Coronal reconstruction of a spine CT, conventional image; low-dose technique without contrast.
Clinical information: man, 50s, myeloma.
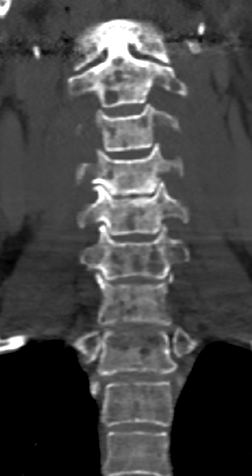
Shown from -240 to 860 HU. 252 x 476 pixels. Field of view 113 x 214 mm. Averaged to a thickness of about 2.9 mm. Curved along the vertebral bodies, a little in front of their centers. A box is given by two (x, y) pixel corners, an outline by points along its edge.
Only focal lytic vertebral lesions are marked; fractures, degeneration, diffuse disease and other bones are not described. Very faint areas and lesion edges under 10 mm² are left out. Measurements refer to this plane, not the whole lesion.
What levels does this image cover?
The image shows C1 to T3.
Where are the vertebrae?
C1: (74, 19)-(199, 70)
C2: (68, 38)-(186, 107)
C3: (96, 104)-(177, 152)
C4: (76, 144)-(182, 193)
C5: (79, 186)-(188, 234)
C6: (79, 226)-(188, 279)
C7: (96, 274)-(171, 324)
T1: (96, 330)-(175, 374)
T2: (100, 382)-(173, 425)
T3: (102, 432)-(171, 475)
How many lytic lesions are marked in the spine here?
Eight focal osteolytic lesions.
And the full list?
7 mm focal osteolytic lesion, in 2 parts (size of the first), (105, 91)-(117, 103) and (115, 71)-(121, 82).
5 mm focal osteolytic lesion, at (105, 169)-(112, 178).
6 mm focal osteolytic lesion, at (126, 216)-(134, 229).
12 mm focal osteolytic lesion, in 3 parts (size of the first), (148, 246)-(162, 272), (133, 256)-(142, 270) and (111, 254)-(123, 264).
8 mm focal osteolytic lesion, at (120, 307)-(136, 314).
6 mm focal osteolytic lesion, in 2 parts (size of the first), (147, 336)-(159, 344) and (139, 349)-(149, 357).
8 mm focal osteolytic lesion, at (108, 405)-(119, 420).
8 mm focal osteolytic lesion, at (109, 460)-(125, 470).